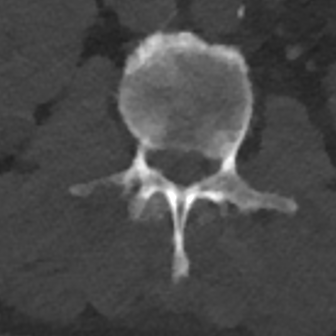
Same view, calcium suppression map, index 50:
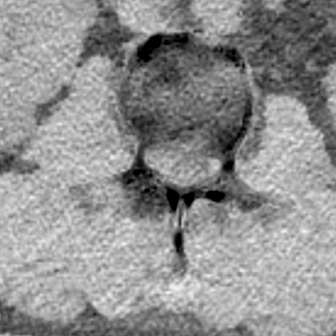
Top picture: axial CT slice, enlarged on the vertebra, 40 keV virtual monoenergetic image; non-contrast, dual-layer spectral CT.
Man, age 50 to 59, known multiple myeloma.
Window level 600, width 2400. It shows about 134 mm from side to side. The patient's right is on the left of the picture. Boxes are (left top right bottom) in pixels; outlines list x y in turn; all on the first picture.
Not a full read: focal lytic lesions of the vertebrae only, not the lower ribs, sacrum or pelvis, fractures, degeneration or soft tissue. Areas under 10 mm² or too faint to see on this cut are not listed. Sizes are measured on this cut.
Region: lumbar spine.
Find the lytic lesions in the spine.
No focal lytic lesion is marked on this image.